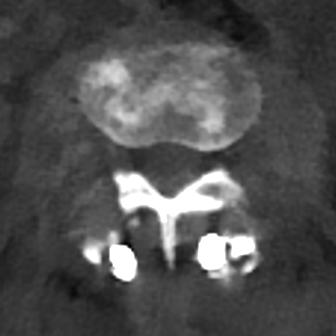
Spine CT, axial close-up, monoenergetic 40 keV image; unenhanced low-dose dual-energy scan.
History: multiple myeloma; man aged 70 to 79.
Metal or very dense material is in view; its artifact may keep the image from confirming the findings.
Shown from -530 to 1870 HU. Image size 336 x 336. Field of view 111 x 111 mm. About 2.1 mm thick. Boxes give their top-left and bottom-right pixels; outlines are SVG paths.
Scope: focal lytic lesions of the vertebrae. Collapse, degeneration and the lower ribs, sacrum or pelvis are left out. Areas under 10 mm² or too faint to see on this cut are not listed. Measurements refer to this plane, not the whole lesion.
Region: lumbar spine.
The vertebra's cross-section is at x1=78 y1=44 x2=260 y2=264.
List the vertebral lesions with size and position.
No lytic lesion was outlined on this cut.